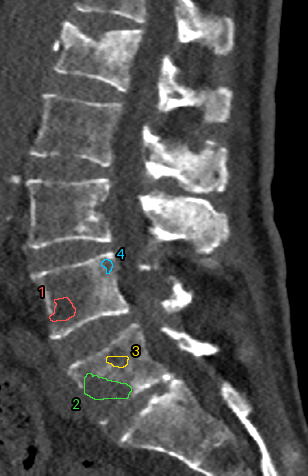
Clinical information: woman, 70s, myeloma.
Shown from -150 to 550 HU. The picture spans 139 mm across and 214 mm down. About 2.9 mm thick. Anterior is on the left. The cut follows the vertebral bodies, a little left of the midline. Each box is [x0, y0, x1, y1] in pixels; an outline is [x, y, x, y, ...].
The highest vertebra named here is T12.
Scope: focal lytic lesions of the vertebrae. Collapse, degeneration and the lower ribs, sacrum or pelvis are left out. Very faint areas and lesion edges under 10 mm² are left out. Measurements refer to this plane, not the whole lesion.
Sagittal CT reformat of the spine, conventional reconstruction; non-contrast, dual-layer spectral CT.
Levels shown: T12 to L5.
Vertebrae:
T12: [74, 0, 234, 55]
L1: [55, 23, 231, 121]
L2: [31, 93, 227, 193]
L3: [26, 178, 227, 252]
L4: [31, 253, 190, 338]
L5: [68, 325, 214, 400]
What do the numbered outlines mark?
1. 12 x 10 mm osteolytic lesion, outline [64, 298, 69, 301, 74, 309, 73, 314, 65, 319, 51, 319, 50, 317, 55, 313, 57, 305, 55, 300].
2. 21 x 10 mm osteolytic lesion, outline [88, 374, 92, 377, 96, 376, 107, 381, 125, 384, 130, 390, 126, 397, 95, 398, 85, 392, 85, 378].
3. 9 x 4 mm osteolytic lesion, at [107, 357, 127, 366].
4. Osteolytic lesion, 6 x 4 mm, at [102, 260, 111, 272].